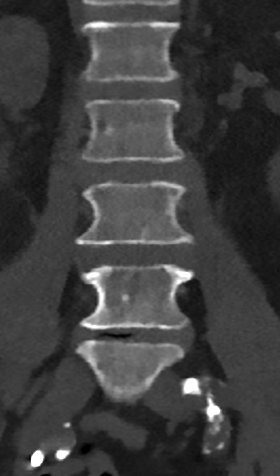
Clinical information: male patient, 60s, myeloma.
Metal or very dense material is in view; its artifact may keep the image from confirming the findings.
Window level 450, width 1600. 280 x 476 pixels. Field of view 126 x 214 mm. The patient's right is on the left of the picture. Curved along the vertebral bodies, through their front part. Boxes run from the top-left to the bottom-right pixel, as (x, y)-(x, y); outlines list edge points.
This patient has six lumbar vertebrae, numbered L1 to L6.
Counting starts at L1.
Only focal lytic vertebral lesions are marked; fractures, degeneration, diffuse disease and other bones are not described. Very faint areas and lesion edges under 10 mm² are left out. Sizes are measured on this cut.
Coronal reconstruction of a spine CT, virtual monoenergetic reconstruction at 40 keV; non-contrast, dual-layer spectral CT.
The image shows L1 to L6.
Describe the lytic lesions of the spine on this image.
| Finding | Size | Location |
|---|---|---|
| osteolytic lesion | 8 by 4 mm | (97, 117)-(106, 135) |